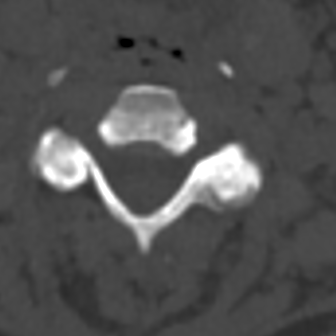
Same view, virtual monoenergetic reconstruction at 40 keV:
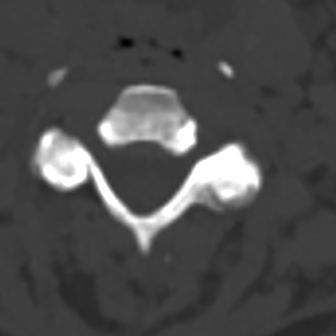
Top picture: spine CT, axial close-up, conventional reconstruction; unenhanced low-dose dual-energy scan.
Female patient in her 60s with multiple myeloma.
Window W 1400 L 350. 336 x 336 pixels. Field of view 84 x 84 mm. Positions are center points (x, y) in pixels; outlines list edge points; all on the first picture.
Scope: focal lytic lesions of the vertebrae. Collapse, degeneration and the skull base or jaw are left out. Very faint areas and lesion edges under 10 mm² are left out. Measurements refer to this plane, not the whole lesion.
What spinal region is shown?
The slice lies in the cervical spine.
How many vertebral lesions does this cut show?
No lytic lesion is recorded on this cut.